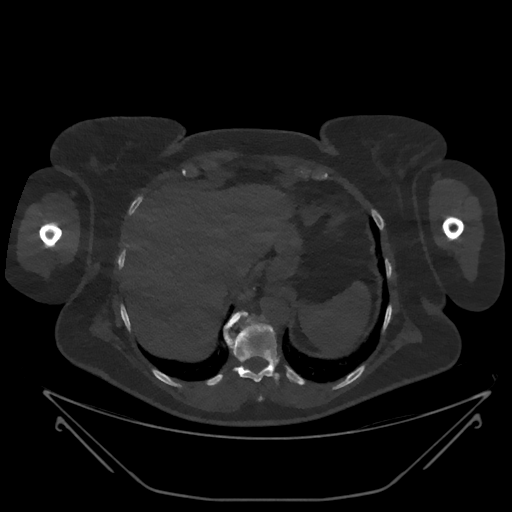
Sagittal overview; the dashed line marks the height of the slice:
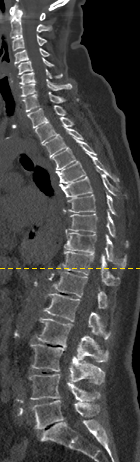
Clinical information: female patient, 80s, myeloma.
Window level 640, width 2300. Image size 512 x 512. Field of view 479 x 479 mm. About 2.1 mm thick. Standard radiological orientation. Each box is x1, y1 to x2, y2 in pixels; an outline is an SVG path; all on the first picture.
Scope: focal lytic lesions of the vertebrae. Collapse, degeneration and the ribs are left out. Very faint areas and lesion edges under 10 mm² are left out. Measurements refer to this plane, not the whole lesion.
First image: CT, axial slice, full field of view, virtual monoenergetic reconstruction at 40 keV; low-dose technique without contrast.
Levels in the slice: T11 and T12.
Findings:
No lytic lesion was outlined on this cut.